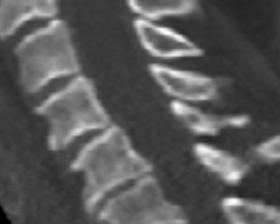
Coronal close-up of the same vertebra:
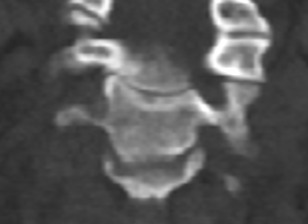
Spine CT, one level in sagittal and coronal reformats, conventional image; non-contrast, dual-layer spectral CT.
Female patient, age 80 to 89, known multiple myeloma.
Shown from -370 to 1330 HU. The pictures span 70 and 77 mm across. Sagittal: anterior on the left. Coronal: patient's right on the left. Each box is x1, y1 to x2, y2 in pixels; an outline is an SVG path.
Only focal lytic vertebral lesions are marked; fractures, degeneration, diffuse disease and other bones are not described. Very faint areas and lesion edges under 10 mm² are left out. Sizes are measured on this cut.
Region: cervical spine.
The pictures are centered on C4. Neighbors in view: C2, C3, C5, C6 and C7.
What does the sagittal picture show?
No lytic lesion is recorded on this cut.
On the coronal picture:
No lytic lesion was outlined on this cut.